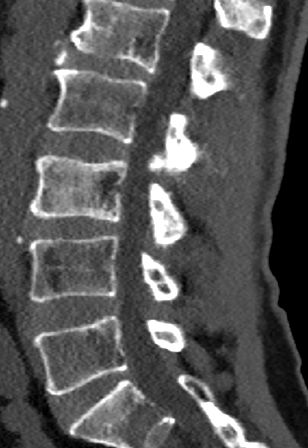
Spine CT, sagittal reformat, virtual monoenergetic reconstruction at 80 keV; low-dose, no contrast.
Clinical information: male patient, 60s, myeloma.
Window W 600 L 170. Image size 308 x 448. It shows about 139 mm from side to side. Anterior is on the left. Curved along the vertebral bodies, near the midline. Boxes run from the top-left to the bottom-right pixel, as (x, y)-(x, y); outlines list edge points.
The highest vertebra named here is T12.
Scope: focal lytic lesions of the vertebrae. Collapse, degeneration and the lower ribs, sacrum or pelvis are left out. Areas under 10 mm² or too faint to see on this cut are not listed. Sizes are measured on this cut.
The image shows T12 to L5.
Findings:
1.2 x 0.9 cm focal osteolytic lesion, at (134, 33)-(154, 59). 0.9 x 0.6 cm focal osteolytic lesion, at (40, 191)-(52, 210). Focal osteolytic lesion, 1.7 x 1.1 cm, at (94, 172)-(119, 208). Focal osteolytic lesion, 0.9 x 0.7 cm, seen as 2 separate areas, of which the first was measured, (45, 247)-(60, 266) and (49, 271)-(60, 290).
Summary: four focal osteolytic lesions. The largest measures 1.7 x 1.1 cm.